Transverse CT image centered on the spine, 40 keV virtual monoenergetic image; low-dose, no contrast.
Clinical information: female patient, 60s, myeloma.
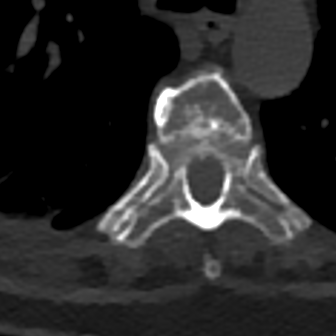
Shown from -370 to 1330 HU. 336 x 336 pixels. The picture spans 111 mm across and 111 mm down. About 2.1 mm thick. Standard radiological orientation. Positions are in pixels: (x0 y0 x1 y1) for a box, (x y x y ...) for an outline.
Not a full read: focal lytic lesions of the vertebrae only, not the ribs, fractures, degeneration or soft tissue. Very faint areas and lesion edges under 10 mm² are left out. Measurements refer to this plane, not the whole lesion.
Region: thoracic spine.
Lesions:
| Label | Size on this cut | Position |
|---|---|---|
| osteolytic lesion | 22 by 11 mm | outline (211 83 214 83 236 108 239 117 233 123 218 114 217 105 213 101 201 103 195 101 181 106 175 103 175 99 186 91) |